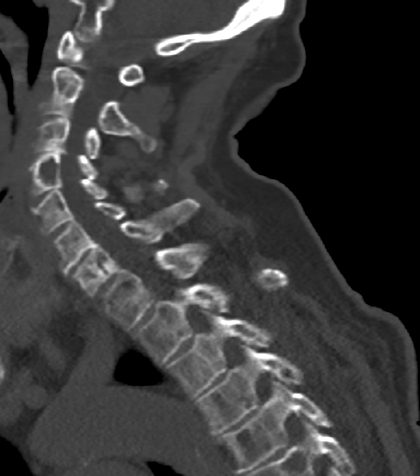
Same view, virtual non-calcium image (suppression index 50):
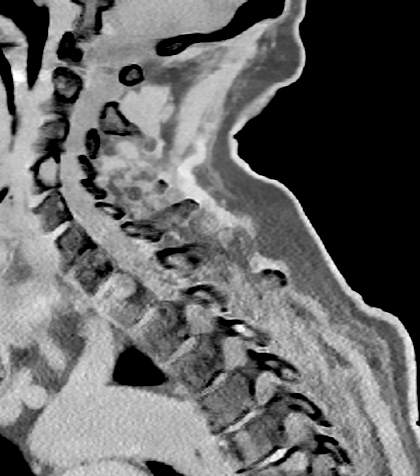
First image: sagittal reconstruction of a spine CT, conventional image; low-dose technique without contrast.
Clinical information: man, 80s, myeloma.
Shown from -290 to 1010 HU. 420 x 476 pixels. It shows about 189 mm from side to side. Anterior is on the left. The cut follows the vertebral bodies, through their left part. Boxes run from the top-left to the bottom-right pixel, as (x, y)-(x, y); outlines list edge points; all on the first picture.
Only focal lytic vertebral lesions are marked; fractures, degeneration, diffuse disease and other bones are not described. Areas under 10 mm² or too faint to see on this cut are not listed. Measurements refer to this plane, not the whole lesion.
Vertebrae in view: C1 to T6.
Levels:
C1: (58, 31)-(142, 85)
C2: (43, 67)-(155, 150)
C3: (36, 117)-(100, 159)
C4: (30, 151)-(96, 194)
C5: (32, 179)-(133, 233)
C6: (54, 181)-(166, 272)
C7: (73, 198)-(198, 294)
T1: (104, 244)-(203, 329)
T2: (136, 270)-(286, 362)
T3: (167, 317)-(268, 396)
T4: (197, 349)-(300, 433)
T5: (219, 383)-(331, 473)
T6: (249, 424)-(352, 475)
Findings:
| Label | Size on this cut | Position |
|---|---|---|
| focal lytic lesion | 11 x 8 mm | (39, 159)-(57, 183) |
| focal lytic lesion | 6 x 4 mm | (97, 254)-(105, 267) |
| focal lytic lesion | 5 x 4 mm | (121, 280)-(131, 288) |
| focal lytic lesion | 8 x 4 mm | (212, 394)-(224, 407) |
| focal lytic lesion | 7 x 4 mm | (239, 395)-(250, 407) |
| focal lytic lesion | 10 x 6 mm | (236, 430)-(253, 449) |
| focal lytic lesion | 12 x 9 mm | (282, 453)-(305, 474) |